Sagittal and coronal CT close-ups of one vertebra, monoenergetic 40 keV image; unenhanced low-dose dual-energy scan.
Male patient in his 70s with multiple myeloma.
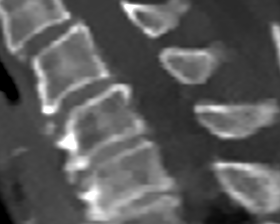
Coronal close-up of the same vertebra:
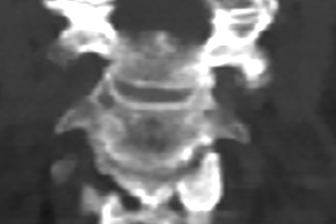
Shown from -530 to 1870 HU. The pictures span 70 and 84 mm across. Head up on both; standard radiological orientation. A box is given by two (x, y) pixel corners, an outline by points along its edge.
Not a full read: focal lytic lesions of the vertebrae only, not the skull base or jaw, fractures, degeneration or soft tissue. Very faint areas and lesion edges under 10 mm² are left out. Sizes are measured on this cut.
Cervical spine.
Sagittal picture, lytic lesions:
9 by 5 mm focal osteolytic lesion, seen as 2 separate areas, of which the first was measured, (80, 114)-(100, 148) and (101, 94)-(119, 112).
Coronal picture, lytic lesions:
4 by 3 mm focal osteolytic lesion, at (98, 91)-(113, 107). 13 by 8 mm focal osteolytic lesion, outline (124, 117) (143, 138) (147, 138) (148, 134) (138, 123) (156, 120) (159, 127) (152, 134) (158, 138) (165, 136) (167, 144) (158, 152) (138, 149) (126, 141) (127, 130) (122, 122).